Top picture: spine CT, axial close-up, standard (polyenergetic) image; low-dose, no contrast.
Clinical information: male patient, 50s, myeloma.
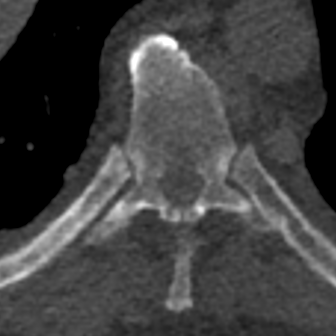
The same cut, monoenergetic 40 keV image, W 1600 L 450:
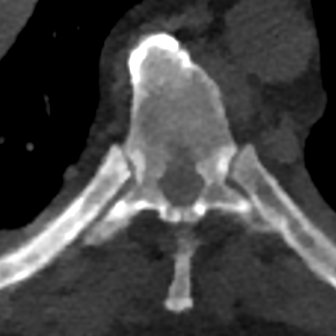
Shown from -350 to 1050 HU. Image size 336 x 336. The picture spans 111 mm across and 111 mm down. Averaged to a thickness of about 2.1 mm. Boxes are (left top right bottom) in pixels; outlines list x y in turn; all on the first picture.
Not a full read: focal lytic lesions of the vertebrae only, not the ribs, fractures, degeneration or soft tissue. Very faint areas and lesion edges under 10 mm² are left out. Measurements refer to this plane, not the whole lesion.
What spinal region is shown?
The slice lies in the thoracic spine.
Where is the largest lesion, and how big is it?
No lytic lesion was outlined on this cut.